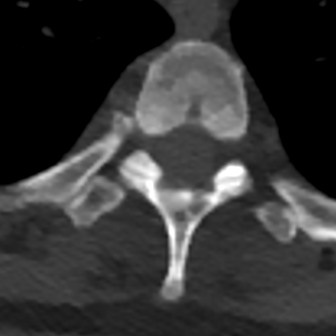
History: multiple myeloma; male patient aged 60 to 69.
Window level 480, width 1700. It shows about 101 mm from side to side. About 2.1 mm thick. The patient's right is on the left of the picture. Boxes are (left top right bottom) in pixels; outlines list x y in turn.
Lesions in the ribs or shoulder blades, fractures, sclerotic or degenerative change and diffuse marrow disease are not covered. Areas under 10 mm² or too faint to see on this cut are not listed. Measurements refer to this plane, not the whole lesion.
Axial CT slice, enlarged on the vertebra, virtual monoenergetic reconstruction at 40 keV; unenhanced low-dose dual-energy scan.
The slice lies in the thoracic spine.
Levels in the slice: T3 and T4.
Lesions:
No lytic lesion is recorded on this cut.